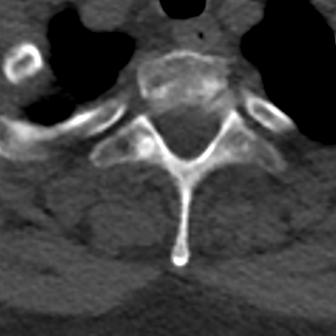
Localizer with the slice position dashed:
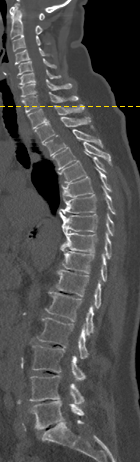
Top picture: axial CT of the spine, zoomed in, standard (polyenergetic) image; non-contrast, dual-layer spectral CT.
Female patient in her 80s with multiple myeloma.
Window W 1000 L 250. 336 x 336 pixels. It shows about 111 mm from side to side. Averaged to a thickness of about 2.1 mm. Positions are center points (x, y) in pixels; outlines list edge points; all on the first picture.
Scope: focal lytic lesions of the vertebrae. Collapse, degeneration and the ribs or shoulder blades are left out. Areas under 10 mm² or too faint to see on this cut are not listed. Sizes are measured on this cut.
Levels in the slice: T1 and T2.
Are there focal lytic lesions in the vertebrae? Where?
5 x 3 mm focal osteolytic lesion, at center (157, 81).
Summary: one focal osteolytic lesion.